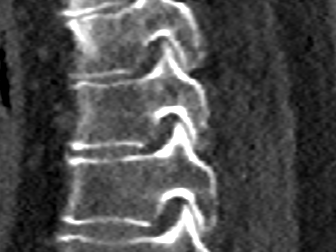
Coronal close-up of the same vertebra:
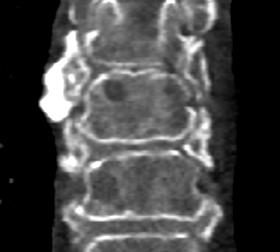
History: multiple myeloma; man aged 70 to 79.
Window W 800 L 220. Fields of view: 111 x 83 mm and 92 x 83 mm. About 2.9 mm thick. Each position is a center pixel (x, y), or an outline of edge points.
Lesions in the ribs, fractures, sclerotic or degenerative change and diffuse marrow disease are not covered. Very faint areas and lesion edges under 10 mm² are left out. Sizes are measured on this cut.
Spine CT, one level in sagittal and coronal reformats, conventional image; unenhanced low-dose dual-energy scan.
The pictures show the thoracic spine.
The pictures are centered on T7. Neighbors in view: T5, T6, T8 and T9.
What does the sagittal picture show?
- Lytic lesion, 9 x 5 mm, at center (120, 59).
- Lytic lesion, 19 x 12 mm, at center (125, 112).
- Lytic lesion, 26 x 11 mm, outline (87, 184) (111, 185) (112, 193) (109, 196) (111, 202) (125, 201) (128, 204) (152, 205) (152, 207) (145, 207) (143, 209) (145, 212) (138, 214) (119, 211) (114, 214) (95, 214) (89, 218) (77, 218) (75, 210) (81, 203) (80, 188).
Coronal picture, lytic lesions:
- Lytic lesion, 8 x 6 mm, at center (114, 90).
- Lytic lesion, 16 x 6 mm, at center (175, 104).
- Lytic lesion, 16 x 9 mm, at center (105, 184).
- Lytic lesion, 9 x 5 mm, at center (182, 207).
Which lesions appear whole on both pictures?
The lesion at center (125, 112) (sagittal) is the one at center (175, 104) (coronal): 14 mm front to back, 7 mm side to side, 18 mm tall.
Sagittal center (113, 201) matches coronal center (182, 207); AP 26 mm, transverse 9 mm, craniocaudal 11 mm.